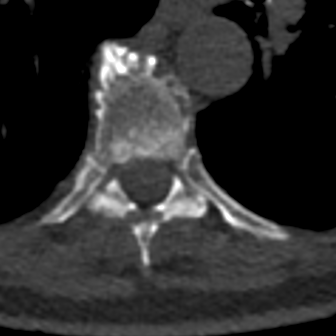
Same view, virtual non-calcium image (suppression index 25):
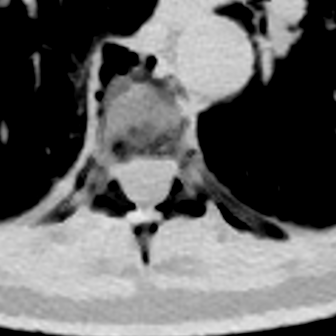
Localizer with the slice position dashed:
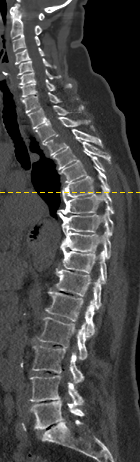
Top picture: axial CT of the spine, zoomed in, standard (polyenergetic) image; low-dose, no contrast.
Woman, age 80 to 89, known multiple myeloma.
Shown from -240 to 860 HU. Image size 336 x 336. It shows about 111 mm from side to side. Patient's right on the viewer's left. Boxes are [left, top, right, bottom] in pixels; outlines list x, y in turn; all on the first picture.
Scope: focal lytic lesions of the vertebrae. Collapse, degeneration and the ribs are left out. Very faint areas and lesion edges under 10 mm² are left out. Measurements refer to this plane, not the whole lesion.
Levels in the slice: T7 and T8.
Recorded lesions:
No lytic lesion is recorded on this cut.